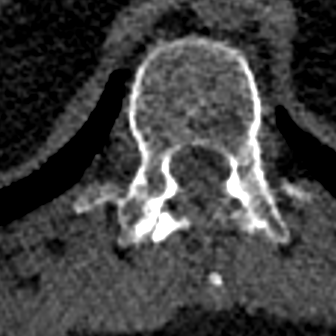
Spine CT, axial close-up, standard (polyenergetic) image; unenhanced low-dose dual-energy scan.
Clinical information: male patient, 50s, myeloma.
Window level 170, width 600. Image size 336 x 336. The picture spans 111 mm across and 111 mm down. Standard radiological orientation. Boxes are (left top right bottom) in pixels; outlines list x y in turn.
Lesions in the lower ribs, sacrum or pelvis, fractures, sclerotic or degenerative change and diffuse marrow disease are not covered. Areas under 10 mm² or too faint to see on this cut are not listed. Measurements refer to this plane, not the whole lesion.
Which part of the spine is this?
Region: thoracic and lumbar spine.
The slice cuts parts of T12 and L1.
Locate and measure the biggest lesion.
Osteolytic lesion, 12 x 9 mm, at (210 107 244 135); attenuation near 10 HU.
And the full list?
Osteolytic lesion, 6 x 4 mm, at (127 204 138 223).
Osteolytic lesion, 9 x 5 mm, at (148 166 163 191).
Osteolytic lesion, 12 x 9 mm, at (210 107 244 135); attenuation near 10 HU.